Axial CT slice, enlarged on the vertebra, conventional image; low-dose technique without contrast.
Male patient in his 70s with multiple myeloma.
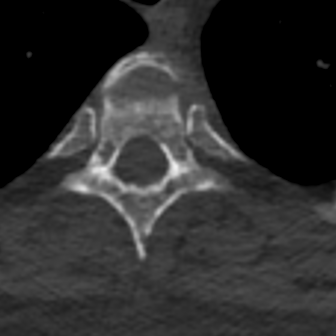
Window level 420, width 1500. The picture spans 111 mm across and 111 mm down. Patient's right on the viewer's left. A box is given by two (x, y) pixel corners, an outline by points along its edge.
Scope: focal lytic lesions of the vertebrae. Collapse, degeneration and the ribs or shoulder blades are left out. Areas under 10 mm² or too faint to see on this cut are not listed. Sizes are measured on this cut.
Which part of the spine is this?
Region: thoracic spine.
Levels in the slice: T2 and T3.
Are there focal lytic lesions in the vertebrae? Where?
No lytic lesion is recorded on this cut.